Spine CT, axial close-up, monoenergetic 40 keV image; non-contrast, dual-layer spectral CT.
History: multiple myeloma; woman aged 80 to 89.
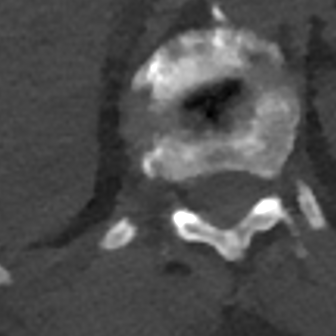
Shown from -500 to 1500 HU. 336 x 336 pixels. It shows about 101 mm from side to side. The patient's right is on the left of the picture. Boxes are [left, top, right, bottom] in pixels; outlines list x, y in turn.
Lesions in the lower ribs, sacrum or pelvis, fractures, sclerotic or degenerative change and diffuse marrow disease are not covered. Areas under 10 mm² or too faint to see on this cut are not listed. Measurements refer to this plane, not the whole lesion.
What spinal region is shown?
The slice lies in the thoracic and lumbar spine.
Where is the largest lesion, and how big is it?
No lytic lesion is recorded on this cut.